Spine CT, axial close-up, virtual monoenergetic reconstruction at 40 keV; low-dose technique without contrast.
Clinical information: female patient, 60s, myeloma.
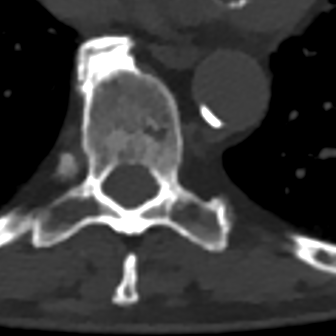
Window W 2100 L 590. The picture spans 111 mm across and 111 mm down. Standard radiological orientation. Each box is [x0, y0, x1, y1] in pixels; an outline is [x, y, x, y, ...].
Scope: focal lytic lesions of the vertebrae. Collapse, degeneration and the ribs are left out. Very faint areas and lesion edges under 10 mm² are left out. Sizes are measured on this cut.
Region: thoracic spine.
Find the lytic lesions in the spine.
8 x 4 mm focal lytic lesion, at [144, 125, 165, 138].